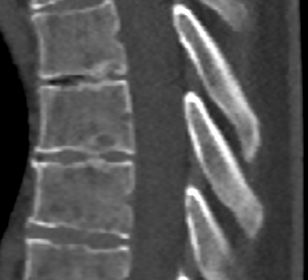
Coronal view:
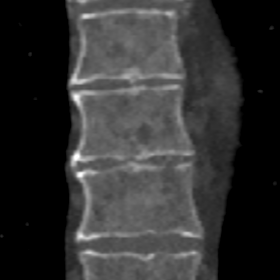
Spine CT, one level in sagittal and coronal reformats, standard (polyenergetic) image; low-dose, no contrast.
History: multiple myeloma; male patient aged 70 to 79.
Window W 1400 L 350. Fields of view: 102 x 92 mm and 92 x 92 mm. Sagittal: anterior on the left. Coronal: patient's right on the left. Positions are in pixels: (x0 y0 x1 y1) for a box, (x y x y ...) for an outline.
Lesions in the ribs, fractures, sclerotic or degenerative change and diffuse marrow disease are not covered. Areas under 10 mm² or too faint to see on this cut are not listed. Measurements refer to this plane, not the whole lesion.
Region: thoracic spine.
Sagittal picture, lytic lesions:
4 mm lytic lesion, at (49 15 59 27).
5 mm lytic lesion, at (52 103 60 117).
5 mm lytic lesion, at (100 135 113 145).
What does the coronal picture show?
- 6 mm lytic lesion, at (83 19 100 30).
- 6 mm lytic lesion, at (136 125 150 143).
- 6 mm lytic lesion, at (163 116 173 135).
- 6 mm lytic lesion, at (92 205 105 220).
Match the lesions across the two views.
The lesion at (100 135 113 145) (sagittal) is the one at (136 125 150 143) (coronal): 4 mm front to back, 5 mm side to side, 6 mm tall.